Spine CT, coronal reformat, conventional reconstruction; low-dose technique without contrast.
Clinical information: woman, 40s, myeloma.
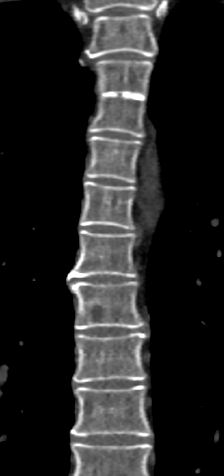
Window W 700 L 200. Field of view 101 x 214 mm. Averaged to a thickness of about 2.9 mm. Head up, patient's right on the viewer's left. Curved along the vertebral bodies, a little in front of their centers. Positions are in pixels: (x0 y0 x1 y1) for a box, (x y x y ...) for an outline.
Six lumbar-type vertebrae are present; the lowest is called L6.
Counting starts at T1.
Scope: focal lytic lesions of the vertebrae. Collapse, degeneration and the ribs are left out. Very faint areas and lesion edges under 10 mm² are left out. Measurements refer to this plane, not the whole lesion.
Vertebrae in view: T1 to T11.
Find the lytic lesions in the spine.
10 x 4 mm osteolytic lesion, at (96 25 106 46). Osteolytic lesion, 6 x 3 mm, at (144 38 151 49). 7 x 3 mm osteolytic lesion, at (129 69 136 82). Osteolytic lesion, 8 x 6 mm, at (92 306 104 322). 8 x 5 mm osteolytic lesion, at (83 398 93 415).
Total: five osteolytic lesions. Largest: 10 x 4 mm.